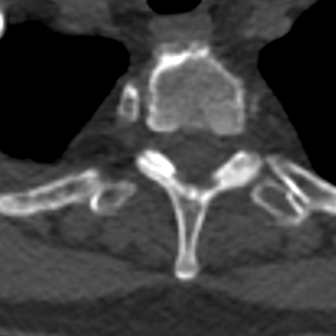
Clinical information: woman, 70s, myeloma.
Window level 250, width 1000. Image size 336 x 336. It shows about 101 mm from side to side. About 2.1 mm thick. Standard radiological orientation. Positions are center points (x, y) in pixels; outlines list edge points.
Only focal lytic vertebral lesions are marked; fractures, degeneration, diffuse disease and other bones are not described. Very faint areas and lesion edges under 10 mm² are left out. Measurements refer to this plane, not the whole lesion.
Axial CT slice, enlarged on the vertebra, conventional image; unenhanced low-dose dual-energy scan.
Thoracic spine.
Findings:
No focal lytic lesion is marked on this image.